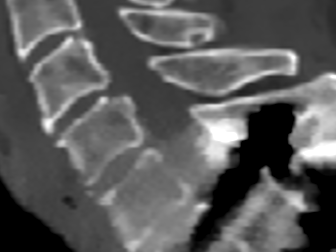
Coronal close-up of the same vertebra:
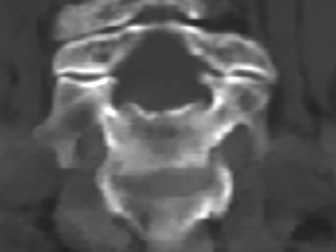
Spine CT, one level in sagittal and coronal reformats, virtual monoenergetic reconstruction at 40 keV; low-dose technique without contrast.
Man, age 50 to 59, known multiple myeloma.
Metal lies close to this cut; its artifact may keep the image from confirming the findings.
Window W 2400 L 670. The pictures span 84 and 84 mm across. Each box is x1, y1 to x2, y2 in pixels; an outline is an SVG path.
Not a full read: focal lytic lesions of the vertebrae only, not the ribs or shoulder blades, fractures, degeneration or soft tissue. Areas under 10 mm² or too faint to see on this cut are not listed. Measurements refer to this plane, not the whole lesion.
The pictures show the cervical and thoracic spine.
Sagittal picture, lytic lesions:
5 by 4 mm focal osteolytic lesion, at x1=69 y1=56 x2=87 y2=73. Focal osteolytic lesion, 5 by 4 mm, at x1=108 y1=111 x2=126 y2=125.
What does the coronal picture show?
Focal osteolytic lesion, 8 by 3 mm, at x1=147 y1=125 x2=177 y2=138.
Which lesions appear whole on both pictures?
Sagittal x1=108 y1=111 x2=126 y2=125 matches coronal x1=147 y1=125 x2=177 y2=138; AP 5 mm, transverse 8 mm, craniocaudal 4 mm.